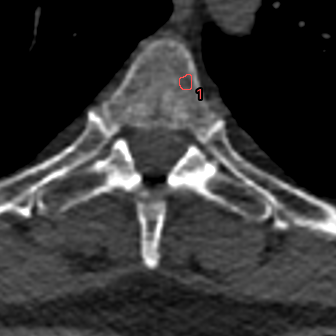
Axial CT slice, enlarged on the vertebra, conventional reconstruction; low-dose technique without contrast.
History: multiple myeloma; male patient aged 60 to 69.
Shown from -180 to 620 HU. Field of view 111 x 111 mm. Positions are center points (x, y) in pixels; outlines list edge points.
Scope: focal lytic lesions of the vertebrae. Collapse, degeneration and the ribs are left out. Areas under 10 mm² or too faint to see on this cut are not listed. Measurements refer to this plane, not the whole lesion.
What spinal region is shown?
Region: thoracic spine.
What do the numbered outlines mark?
1. 5 by 3 mm osteolytic lesion, at center (185, 81).